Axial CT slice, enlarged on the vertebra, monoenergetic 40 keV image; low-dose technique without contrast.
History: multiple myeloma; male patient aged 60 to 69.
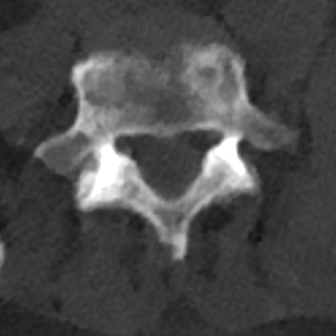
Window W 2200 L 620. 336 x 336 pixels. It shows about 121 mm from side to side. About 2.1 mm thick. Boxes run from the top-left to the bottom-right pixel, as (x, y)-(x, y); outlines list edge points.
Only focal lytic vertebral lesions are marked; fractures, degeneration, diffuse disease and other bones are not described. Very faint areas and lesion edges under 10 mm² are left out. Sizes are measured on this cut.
The slice lies in the lumbar spine.
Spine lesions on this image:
Focal lytic lesion, 24 mm, at (129, 79)-(190, 121).
Total: one focal lytic lesion.